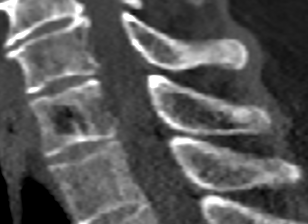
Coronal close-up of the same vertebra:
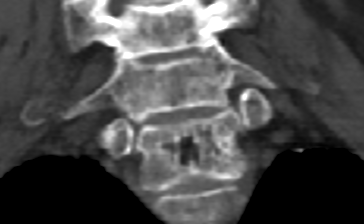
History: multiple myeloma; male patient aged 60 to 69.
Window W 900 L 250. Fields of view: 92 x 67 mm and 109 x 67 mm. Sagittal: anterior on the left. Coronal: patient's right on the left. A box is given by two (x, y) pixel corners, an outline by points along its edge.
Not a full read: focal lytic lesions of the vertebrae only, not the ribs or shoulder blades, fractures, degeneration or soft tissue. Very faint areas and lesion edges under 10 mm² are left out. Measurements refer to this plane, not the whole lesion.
Spine CT, one level in sagittal and coronal reformats, conventional image; low-dose, no contrast.
The pictures show the cervical and thoracic spine.
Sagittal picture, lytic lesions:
- Focal osteolytic lesion, 12 x 8 mm, outline (54, 105) (68, 106) (83, 119) (87, 127) (82, 129) (76, 125) (72, 132) (57, 133) (57, 128) (50, 117).
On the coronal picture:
- Focal osteolytic lesion, 10 x 7 mm, outline (184, 137) (191, 137) (198, 148) (197, 161) (181, 163) (180, 153) (169, 148) (169, 143) (179, 142).
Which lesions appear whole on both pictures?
The lesion at (50, 105)-(87, 133) (sagittal) is the one at (168, 137)-(198, 164) (coronal): 11 mm front to back, 9 mm side to side, 8 mm tall.